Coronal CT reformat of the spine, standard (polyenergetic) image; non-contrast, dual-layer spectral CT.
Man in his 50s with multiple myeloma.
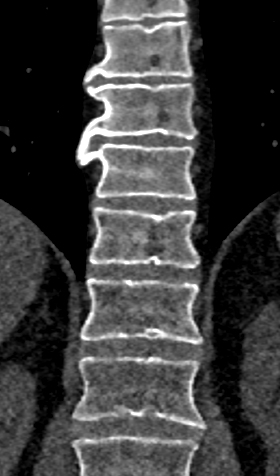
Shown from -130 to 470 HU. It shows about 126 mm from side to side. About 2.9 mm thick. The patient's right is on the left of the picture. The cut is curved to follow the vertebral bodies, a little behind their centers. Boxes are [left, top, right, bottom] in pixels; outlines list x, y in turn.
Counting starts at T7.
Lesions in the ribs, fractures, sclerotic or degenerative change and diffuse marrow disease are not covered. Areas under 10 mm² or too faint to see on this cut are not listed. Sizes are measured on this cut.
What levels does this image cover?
Vertebrae in view: T7 to L2.
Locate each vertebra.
T7: [103, 0, 186, 20]
T8: [86, 22, 193, 78]
T9: [79, 84, 197, 149]
T10: [77, 144, 195, 199]
T11: [90, 208, 199, 267]
T12: [79, 279, 202, 343]
L1: [72, 357, 204, 426]
L2: [73, 437, 197, 475]
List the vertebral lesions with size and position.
Partly shown focal lytic lesion, at [147, 0, 156, 6].
6 x 3 mm focal lytic lesion, at [151, 55, 158, 66].
6 x 3 mm focal lytic lesion, at [174, 28, 180, 41].
6 x 5 mm focal lytic lesion, at [157, 110, 169, 122].
9 x 6 mm focal lytic lesion, in 2 parts (size of the first), [146, 243, 164, 255] and [148, 233, 157, 240].
8 x 3 mm focal lytic lesion, at [99, 291, 117, 298].